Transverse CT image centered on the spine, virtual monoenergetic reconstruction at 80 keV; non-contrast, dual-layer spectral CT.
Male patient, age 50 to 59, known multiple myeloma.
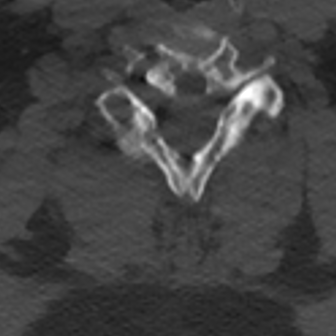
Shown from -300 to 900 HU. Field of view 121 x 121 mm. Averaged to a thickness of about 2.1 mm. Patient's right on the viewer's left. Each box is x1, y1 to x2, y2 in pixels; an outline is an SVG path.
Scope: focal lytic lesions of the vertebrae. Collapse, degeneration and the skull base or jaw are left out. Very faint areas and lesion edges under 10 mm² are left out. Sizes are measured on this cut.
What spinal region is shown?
Cervical spine.
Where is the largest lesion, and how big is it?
- 1.7 x 1.2 cm osteolytic lesion, in 3 parts (size of the first), outline M175 64H178L184 72H199L205 78V95L199 103L191 106H180L174 102L177 96V80L171 68Z, outline M108 96H125L129 99L132 108L130 118L132 127L129 130H123L107 109L106 98Z and x1=215 y1=49 x2=230 y2=76.